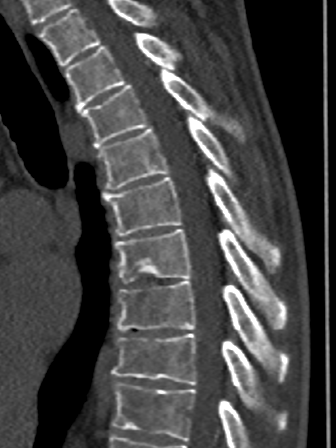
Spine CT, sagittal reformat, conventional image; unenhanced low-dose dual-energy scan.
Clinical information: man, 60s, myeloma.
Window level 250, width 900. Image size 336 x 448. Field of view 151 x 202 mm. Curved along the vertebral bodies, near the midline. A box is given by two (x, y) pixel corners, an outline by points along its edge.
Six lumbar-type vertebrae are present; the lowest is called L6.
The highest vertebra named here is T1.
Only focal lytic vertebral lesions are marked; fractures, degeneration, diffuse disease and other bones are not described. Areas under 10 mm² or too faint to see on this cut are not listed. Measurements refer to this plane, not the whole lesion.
The image shows T1 to T11.
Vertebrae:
T1: (22, 0)-(70, 23); T2: (40, 0)-(152, 64); T3: (65, 33)-(176, 109); T4: (82, 71)-(241, 146); T5: (98, 117)-(228, 188); T6: (103, 170)-(279, 269); T7: (115, 230)-(286, 328); T8: (117, 280)-(288, 380); T9: (111, 334)-(283, 427); T10: (113, 383)-(247, 447); T11: (109, 437)-(186, 447)
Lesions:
0.7 x 0.5 cm focal osteolytic lesion, at (134, 290)-(146, 300).
Total: one focal osteolytic lesion.